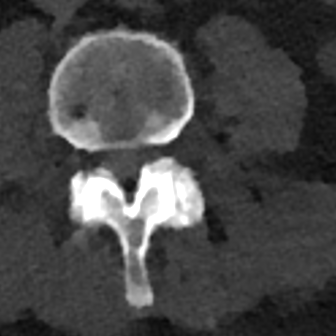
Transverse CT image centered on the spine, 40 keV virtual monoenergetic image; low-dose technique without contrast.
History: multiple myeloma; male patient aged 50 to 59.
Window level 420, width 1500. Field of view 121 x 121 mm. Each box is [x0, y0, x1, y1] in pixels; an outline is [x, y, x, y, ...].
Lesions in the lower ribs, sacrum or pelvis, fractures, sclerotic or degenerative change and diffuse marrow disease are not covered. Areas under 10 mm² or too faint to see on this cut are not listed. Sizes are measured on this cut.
Region: lumbar spine.
Recorded lesions:
- 7 by 6 mm lytic lesion, at [69, 103, 87, 118].